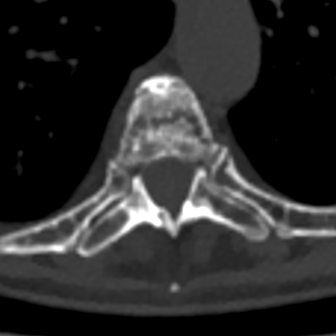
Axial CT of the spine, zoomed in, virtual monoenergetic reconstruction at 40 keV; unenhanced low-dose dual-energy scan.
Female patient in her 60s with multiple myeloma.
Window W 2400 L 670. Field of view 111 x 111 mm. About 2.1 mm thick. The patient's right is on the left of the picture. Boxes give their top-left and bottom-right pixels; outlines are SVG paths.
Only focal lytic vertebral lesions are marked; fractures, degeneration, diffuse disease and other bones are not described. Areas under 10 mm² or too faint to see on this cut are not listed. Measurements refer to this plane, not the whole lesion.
Region: thoracic spine.
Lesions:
[{"label": "focal lytic lesion", "size": "17 x 7 mm", "location": "outline M175 112H184L196 118L200 129L199 137L193 132L194 124L184 117L171 123L158 125L151 122L152 118H171Z"}]